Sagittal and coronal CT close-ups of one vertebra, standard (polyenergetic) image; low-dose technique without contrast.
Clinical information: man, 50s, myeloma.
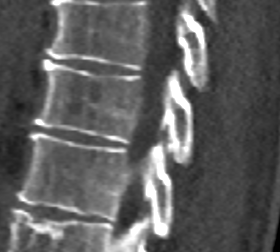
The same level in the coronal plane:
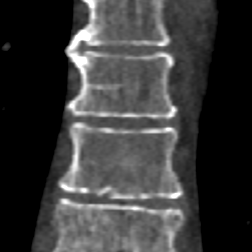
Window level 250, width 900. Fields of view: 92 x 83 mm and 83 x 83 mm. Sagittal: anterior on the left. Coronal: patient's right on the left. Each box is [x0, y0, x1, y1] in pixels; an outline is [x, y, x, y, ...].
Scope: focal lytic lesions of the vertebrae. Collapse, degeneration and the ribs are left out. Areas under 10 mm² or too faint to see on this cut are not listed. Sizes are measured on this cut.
Region: thoracic spine.
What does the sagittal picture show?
13 x 10 mm focal lytic lesion, outline [74, 80, 79, 80, 85, 89, 91, 86, 91, 82, 95, 82, 100, 92, 97, 100, 92, 100, 88, 92, 83, 92, 80, 98, 84, 103, 78, 113, 70, 113, 66, 105, 71, 100, 69, 88].
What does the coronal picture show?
12 x 6 mm focal lytic lesion, outline [141, 66, 159, 72, 154, 75, 154, 82, 149, 87, 149, 96, 146, 99, 136, 98, 139, 94].
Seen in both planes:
Sagittal [66, 80, 100, 113] matches coronal [136, 66, 159, 99]; AP 11 mm, transverse 8 mm, craniocaudal 11 mm.